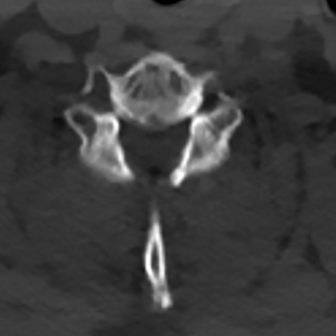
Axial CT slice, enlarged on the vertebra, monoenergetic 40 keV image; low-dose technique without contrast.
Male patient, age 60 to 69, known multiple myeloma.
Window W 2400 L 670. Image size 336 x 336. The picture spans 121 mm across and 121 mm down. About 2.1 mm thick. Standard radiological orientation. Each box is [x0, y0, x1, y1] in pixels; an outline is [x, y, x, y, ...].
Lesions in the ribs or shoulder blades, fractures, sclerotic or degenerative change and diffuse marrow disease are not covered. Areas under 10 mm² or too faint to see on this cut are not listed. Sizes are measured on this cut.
Region: cervical and thoracic spine.
The slice cuts parts of C6, C7 and T1.
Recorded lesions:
Focal osteolytic lesion, 8 mm, at [143, 89, 163, 97]. Focal osteolytic lesion, 8 mm, at [170, 71, 180, 92].
In all, two focal osteolytic lesions on this image.